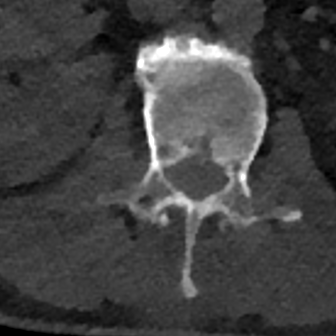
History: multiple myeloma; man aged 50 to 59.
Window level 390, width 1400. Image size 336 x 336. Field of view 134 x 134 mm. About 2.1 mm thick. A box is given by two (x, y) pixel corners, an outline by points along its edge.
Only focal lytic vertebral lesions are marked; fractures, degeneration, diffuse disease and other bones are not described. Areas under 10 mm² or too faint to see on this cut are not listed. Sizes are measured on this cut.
Axial CT of the spine, zoomed in, monoenergetic 40 keV image; low-dose technique without contrast.
The slice lies in the lumbar spine.
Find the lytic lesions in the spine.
No lytic lesion was outlined on this cut.